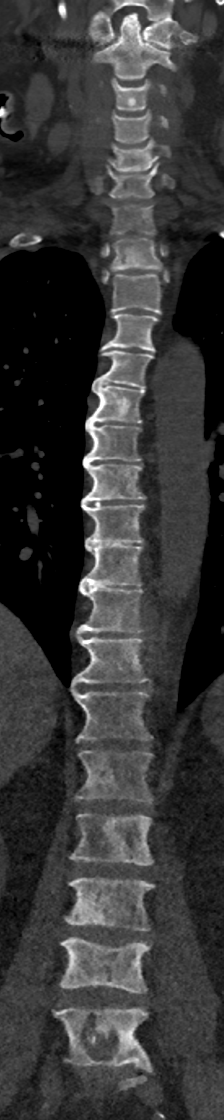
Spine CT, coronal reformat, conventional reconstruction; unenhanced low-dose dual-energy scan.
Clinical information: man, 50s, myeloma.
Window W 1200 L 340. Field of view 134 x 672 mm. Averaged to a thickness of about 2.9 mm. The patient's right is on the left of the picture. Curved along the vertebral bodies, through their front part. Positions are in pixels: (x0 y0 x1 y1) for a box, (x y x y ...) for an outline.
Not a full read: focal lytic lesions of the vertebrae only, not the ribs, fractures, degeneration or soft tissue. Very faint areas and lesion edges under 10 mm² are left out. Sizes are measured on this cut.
Vertebrae in view: C1 to L5.
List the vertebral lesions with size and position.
Focal lytic lesion, 0.8 x 0.3 cm, at (120 248 125 261).
Focal lytic lesion, 1.2 x 0.7 cm, at (114 552 129 567).
Focal lytic lesion, 1.3 x 0.9 cm, at (87 833 102 852).
Focal lytic lesion, 1.0 x 0.8 cm, at (126 830 138 846).
Focal lytic lesion, 0.7 x 0.5 cm, at (126 905 135 913).
Focal lytic lesion, 3.0 x 2.0 cm, outline (91 1013 96 1017 92 1032 86 1033 86 1039 92 1046 98 1044 97 1035 99 1035 100 1039 107 1039 112 1034 117 1037 115 1048 106 1052 110 1056 109 1059 93 1059 87 1053 87 1049 81 1042 82 1029 85 1027 87 1017).